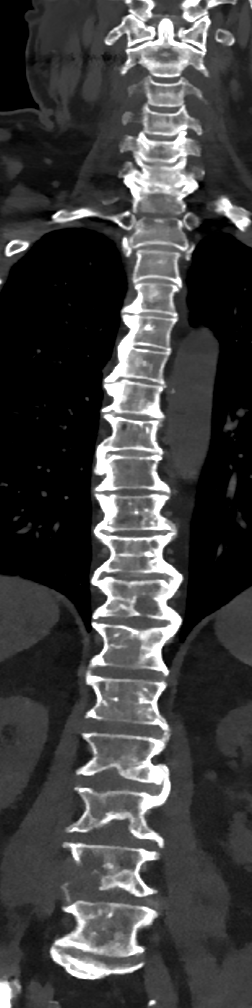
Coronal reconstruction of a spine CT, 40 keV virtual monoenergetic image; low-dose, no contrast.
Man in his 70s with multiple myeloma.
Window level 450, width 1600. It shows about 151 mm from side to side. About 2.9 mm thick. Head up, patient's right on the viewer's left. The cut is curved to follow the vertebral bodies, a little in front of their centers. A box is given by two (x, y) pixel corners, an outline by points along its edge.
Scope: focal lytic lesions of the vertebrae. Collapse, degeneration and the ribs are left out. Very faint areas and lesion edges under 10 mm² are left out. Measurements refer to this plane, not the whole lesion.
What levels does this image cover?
Vertebrae in view: C1 to L5.
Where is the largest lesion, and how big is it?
2.4 x 1.6 cm lytic lesion, in 2 parts (size of the first), outline (85, 848) (90, 849) (96, 857) (101, 855) (103, 858) (101, 867) (106, 870) (106, 874) (101, 877) (100, 884) (98, 886) (87, 885) (80, 874) (79, 868) (82, 864) (81, 856) and (117, 851)-(135, 870).
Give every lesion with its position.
- 1.5 x 0.8 cm lytic lesion, at (153, 48)-(178, 61).
- 1.1 x 0.7 cm lytic lesion, at (150, 146)-(166, 157).
- 0.6 x 0.5 cm lytic lesion, at (168, 221)-(176, 229).
- 0.6 x 0.3 cm lytic lesion, at (174, 240)-(184, 244).
- 0.8 x 0.5 cm lytic lesion, at (145, 389)-(153, 401).
- 0.9 x 0.6 cm lytic lesion, in 3 parts (size of the first), (138, 499)-(150, 509), (119, 515)-(128, 523) and (122, 500)-(128, 506).
- 1.6 x 1.2 cm lytic lesion, at (135, 595)-(158, 614).
- 1.2 x 1.0 cm lytic lesion, at (91, 800)-(108, 818).
- 2.4 x 1.6 cm lytic lesion, in 2 parts (size of the first), outline (85, 848) (90, 849) (96, 857) (101, 855) (103, 858) (101, 867) (106, 870) (106, 874) (101, 877) (100, 884) (98, 886) (87, 885) (80, 874) (79, 868) (82, 864) (81, 856) and (117, 851)-(135, 870).